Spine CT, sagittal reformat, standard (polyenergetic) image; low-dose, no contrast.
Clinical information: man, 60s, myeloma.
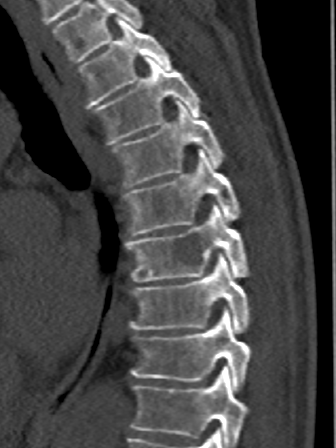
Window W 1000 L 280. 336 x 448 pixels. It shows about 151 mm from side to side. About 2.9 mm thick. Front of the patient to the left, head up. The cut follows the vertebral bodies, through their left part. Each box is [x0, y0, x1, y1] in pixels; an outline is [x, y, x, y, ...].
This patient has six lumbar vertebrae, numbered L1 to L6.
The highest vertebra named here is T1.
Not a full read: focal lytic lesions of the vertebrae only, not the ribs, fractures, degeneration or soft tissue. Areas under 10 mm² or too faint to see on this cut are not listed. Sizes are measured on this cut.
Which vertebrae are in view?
Vertebrae in view: T1 to T11.
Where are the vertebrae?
T1: [40, 0, 81, 22]
T2: [53, 0, 141, 61]
T3: [78, 20, 170, 104]
T4: [95, 59, 200, 144]
T5: [112, 101, 223, 187]
T6: [125, 150, 238, 235]
T7: [125, 206, 246, 331]
T8: [130, 256, 248, 329]
T9: [131, 311, 250, 388]
T10: [131, 367, 246, 447]
T11: [129, 431, 221, 447]
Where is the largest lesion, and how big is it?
16 x 14 mm lytic lesion, at [172, 234, 202, 264].
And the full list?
7 x 4 mm lytic lesion, at [72, 37, 84, 49].
13 x 7 mm lytic lesion, at [151, 190, 166, 216].
16 x 14 mm lytic lesion, at [172, 234, 202, 264].